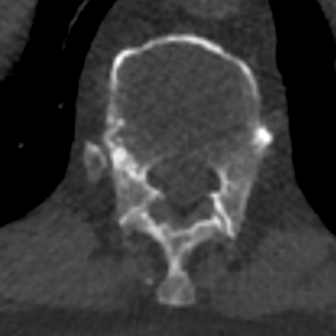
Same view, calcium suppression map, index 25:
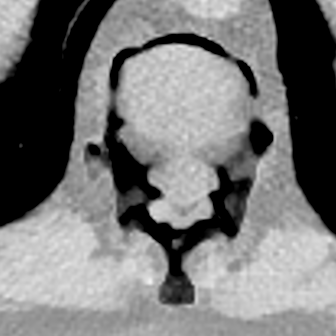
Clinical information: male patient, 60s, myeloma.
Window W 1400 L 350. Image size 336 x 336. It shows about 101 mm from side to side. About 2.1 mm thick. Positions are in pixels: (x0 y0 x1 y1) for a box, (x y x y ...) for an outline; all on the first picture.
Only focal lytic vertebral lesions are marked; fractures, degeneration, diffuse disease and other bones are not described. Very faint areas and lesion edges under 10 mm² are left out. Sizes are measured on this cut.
First image: transverse CT image centered on the spine, standard (polyenergetic) image; low-dose, no contrast.
Thoracic spine.
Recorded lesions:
Focal lytic lesion, 42 by 30 mm, outline (167 44 186 44 223 58 228 84 231 68 239 71 239 106 231 96 223 110 232 125 238 120 245 130 205 141 199 149 182 149 176 128 168 126 156 139 134 118 124 118 123 65).
Summary: one focal lytic lesion.